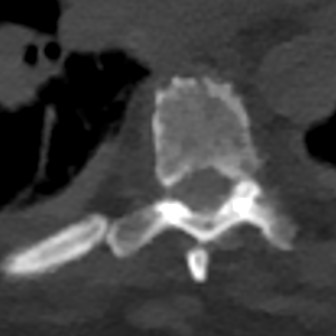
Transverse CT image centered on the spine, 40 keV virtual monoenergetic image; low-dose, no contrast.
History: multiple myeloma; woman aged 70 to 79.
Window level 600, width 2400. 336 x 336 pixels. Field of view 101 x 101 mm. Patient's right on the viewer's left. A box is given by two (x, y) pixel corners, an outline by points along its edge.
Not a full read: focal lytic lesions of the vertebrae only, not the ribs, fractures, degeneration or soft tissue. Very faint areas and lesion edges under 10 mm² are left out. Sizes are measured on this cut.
Thoracic spine.
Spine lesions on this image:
Focal lytic lesion, 6 x 4 mm, at (182, 140)-(197, 155).
Focal lytic lesion, 6 x 5 mm, at (201, 94)-(220, 109).